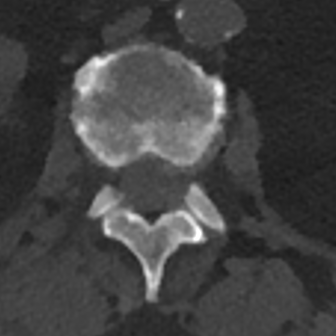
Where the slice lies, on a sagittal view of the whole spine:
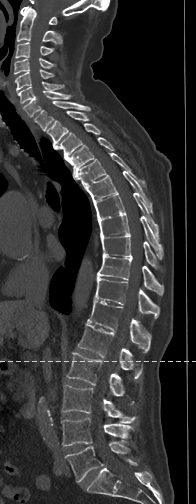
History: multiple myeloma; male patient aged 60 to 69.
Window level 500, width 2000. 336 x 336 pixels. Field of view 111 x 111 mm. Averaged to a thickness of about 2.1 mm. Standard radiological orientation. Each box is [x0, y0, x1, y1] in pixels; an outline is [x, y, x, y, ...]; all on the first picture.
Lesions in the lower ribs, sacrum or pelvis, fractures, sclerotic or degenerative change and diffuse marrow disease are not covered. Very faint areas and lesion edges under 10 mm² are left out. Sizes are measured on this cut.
Top picture: axial CT slice, enlarged on the vertebra, 40 keV virtual monoenergetic image; non-contrast, dual-layer spectral CT.
Levels in the slice: L1 and L2.
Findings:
No lytic lesion was outlined on this cut.